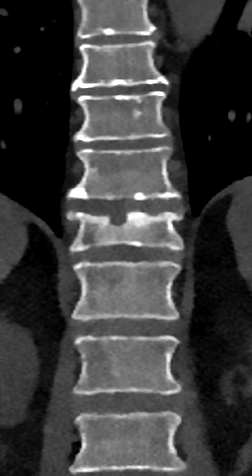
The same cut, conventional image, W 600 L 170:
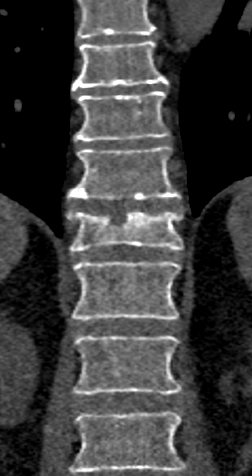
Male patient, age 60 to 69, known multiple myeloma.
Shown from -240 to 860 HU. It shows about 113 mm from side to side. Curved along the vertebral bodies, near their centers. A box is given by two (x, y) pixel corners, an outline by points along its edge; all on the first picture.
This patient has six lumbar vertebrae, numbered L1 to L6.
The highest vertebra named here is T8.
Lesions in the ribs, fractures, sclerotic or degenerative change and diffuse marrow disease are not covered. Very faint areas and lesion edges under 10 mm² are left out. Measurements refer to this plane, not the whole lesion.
Top picture: spine CT, coronal reformat, monoenergetic 40 keV image; low-dose, no contrast.
Vertebrae in view: T8 to L3.
Recorded lesions:
[{"label": "focal lytic lesion", "size": "0.6 x 0.4 cm", "location": "(82, 234)-(94, 243)"}]